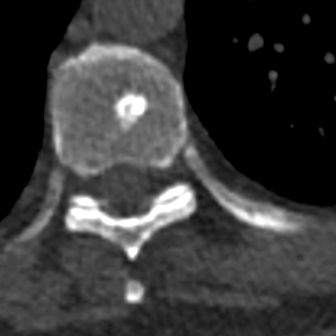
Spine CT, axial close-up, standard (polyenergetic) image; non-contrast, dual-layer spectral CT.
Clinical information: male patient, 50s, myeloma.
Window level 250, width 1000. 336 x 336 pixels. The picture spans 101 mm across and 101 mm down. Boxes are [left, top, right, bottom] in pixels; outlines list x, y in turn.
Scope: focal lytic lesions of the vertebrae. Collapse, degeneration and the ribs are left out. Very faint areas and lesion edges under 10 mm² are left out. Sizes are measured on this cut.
Thoracic spine.
Vertebra: [49, 46, 195, 259].
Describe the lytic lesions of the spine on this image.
No focal lytic lesion is marked on this image.